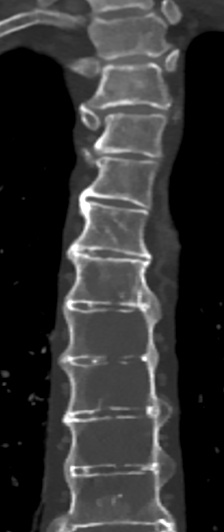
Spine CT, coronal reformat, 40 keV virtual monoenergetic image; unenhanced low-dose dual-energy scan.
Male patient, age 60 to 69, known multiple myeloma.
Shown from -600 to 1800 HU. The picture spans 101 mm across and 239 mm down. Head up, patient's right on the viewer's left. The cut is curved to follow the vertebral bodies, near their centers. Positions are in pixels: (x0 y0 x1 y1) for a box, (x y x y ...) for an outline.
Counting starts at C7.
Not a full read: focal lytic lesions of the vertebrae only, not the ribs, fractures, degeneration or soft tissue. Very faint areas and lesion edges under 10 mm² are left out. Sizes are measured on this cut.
Levels shown: C7 to T10.
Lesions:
Lytic lesion, 12 x 8 mm, at (131 170 147 196). Lytic lesion, 50 x 30 mm, outline (136 309 143 314 147 330 145 352 139 357 147 370 147 404 143 409 103 407 99 398 90 408 85 399 85 377 91 367 109 362 104 354 90 352 85 325 95 313 131 313). Lytic lesion, 36 x 21 mm, outline (144 416 152 421 152 444 146 463 90 464 83 460 77 436 88 423). 36 x 20 mm lytic lesion, outline (147 471 152 473 154 495 132 517 131 506 121 493 110 494 105 490 104 494 101 493 94 501 89 499 77 501 84 479 96 476 140 475).
In all, four lytic lesions on this image. The largest measures 50 x 30 mm.